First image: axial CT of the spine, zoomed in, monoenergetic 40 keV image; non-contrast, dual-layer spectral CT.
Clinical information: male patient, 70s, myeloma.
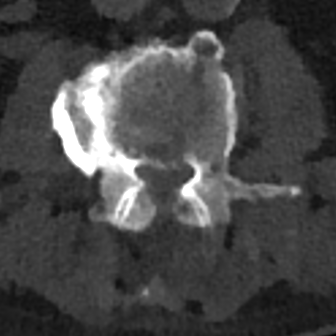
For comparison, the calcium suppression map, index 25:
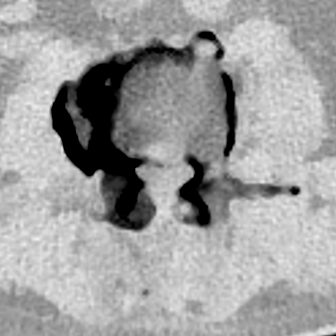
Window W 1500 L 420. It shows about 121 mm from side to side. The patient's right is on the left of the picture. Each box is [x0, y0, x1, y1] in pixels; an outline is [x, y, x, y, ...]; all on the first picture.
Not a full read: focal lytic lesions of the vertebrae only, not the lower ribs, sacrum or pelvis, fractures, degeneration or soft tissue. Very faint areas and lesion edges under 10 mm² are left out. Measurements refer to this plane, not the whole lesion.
Lumbar spine.
The vertebra's cross-section is at [53, 32, 299, 223].
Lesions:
- Lytic lesion, 7 by 4 mm, at [195, 43, 215, 55].